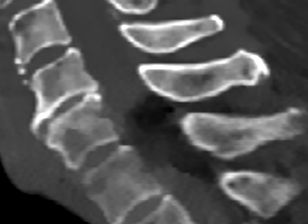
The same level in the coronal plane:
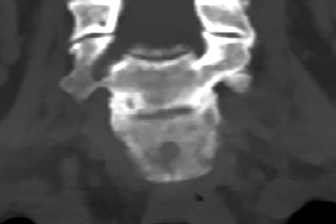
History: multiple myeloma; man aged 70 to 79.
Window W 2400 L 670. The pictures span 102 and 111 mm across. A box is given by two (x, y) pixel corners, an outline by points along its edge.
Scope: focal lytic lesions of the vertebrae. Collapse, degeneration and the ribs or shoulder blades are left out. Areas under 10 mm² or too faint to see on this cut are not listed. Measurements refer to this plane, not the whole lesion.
Two enlarged CT reformats of a vertebra, sagittal then coronal, 40 keV virtual monoenergetic image; non-contrast, dual-layer spectral CT.
Region: cervical and thoracic spine.
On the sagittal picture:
Focal lytic lesion, 8 mm, at (15, 13)-(33, 30).
Focal lytic lesion, 8 mm, at (65, 129)-(82, 150).
Focal lytic lesion, 8 mm, at (83, 178)-(106, 194).
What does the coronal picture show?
Focal lytic lesion, 8 mm, at (160, 142)-(179, 164).
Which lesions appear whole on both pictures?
The lesion at (65, 129)-(82, 150) (sagittal) is the one at (160, 142)-(179, 164) (coronal): 6 mm front to back, 6 mm side to side, 7 mm tall.